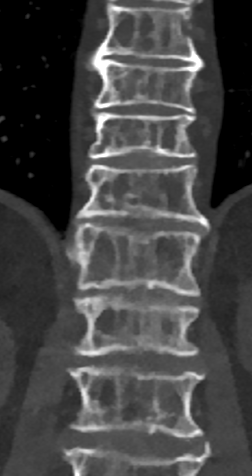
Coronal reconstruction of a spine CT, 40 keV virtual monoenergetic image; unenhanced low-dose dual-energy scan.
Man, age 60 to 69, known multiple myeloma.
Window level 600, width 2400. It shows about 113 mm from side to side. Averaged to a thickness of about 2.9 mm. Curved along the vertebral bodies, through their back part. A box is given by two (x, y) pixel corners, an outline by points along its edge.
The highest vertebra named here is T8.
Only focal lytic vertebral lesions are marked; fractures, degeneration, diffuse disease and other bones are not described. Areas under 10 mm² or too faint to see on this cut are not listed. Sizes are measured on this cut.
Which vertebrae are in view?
The image shows T8 to L3.
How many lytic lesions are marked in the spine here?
15 focal osteolytic lesions.
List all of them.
- 15 x 9 mm focal osteolytic lesion, in 4 parts (size of the first), (114, 14)-(133, 46), (138, 14)-(154, 51), (161, 28)-(169, 46) and (181, 19)-(189, 34).
- 13 x 6 mm focal osteolytic lesion, in 3 parts (size of the first), (162, 74)-(182, 97), (146, 74)-(156, 93) and (134, 70)-(143, 77).
- 13 x 7 mm focal osteolytic lesion, in 3 parts (size of the first), (161, 121)-(176, 149), (119, 120)-(137, 143) and (151, 124)-(156, 142).
- 21 x 12 mm focal osteolytic lesion, in 2 parts (size of the first), (158, 173)-(187, 213) and (99, 174)-(130, 208).
- 9 x 5 mm focal osteolytic lesion, in 2 parts (size of the first), (142, 192)-(158, 206) and (134, 174)-(147, 184).
- 6 x 4 mm focal osteolytic lesion, at (83, 229)-(91, 242).
- 23 x 12 mm focal osteolytic lesion, at (86, 233)-(115, 280).
- 9 x 4 mm focal osteolytic lesion, at (118, 236)-(126, 256).
- 18 x 12 mm focal osteolytic lesion, at (150, 237)-(182, 268).
- 21 x 11 mm focal osteolytic lesion, outline (108, 307) (115, 312) (115, 320) (117, 322) (120, 320) (118, 314) (121, 310) (125, 310) (127, 313) (126, 320) (112, 333) (101, 334) (101, 342) (100, 345) (97, 346) (94, 343) (94, 336) (96, 333) (96, 326) (94, 324) (103, 310).
- 8 x 6 mm focal osteolytic lesion, at (161, 319)-(173, 333).
- 4 x 3 mm focal osteolytic lesion, at (81, 373)-(87, 382).
- 15 x 12 mm focal osteolytic lesion, at (88, 379)-(115, 409).
- 18 x 13 mm focal osteolytic lesion, in 2 parts (size of the first), (121, 380)-(150, 420) and (161, 383)-(182, 427).
- Partly shown focal osteolytic lesion, in 2 parts, (127, 464)-(178, 475) and (88, 458)-(104, 475).